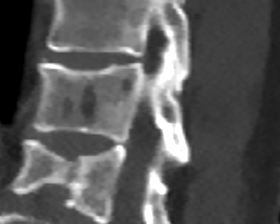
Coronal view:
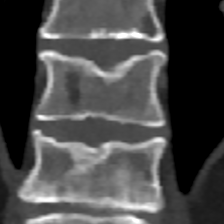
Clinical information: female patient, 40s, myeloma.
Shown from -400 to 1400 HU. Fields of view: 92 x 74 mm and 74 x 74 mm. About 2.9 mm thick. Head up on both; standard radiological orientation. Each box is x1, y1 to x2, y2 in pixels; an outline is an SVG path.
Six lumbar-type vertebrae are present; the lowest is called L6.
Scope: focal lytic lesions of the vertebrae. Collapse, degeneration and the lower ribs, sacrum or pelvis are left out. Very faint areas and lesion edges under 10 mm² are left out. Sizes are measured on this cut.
Spine CT, one level in sagittal and coronal reformats, monoenergetic 40 keV image; non-contrast, dual-layer spectral CT.
The pictures show the thoracic and lumbar spine.
Centered on T12. Also in view: T11, L1 and L2.
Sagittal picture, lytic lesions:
0.6 x 0.3 cm lytic lesion, at x1=64 y1=99 x2=72 y2=115. Lytic lesion, 1.2 x 0.5 cm, at x1=79 y1=83 x2=95 y2=120.
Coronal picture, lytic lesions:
Lytic lesion, 0.8 x 0.5 cm, at x1=142 y1=13 x2=156 y2=36. Lytic lesion, 1.2 x 0.5 cm, at x1=65 y1=70 x2=80 y2=107.
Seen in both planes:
The lesion at x1=79 y1=83 x2=95 y2=120 (sagittal) is the one at x1=65 y1=70 x2=80 y2=107 (coronal): 5 mm front to back, 5 mm side to side, 12 mm tall.